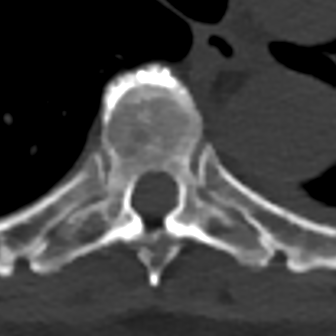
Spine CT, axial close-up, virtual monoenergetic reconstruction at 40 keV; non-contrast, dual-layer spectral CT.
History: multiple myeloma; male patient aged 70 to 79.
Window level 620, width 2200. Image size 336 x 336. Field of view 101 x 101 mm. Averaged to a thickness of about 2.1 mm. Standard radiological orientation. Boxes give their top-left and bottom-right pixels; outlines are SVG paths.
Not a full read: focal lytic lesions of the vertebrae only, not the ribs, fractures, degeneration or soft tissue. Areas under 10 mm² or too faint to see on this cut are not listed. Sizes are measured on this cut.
Thoracic spine.
Lesions:
No focal lytic lesion is marked on this image.